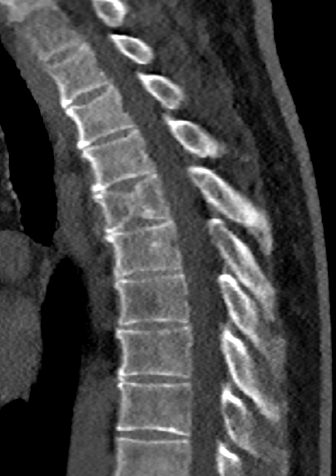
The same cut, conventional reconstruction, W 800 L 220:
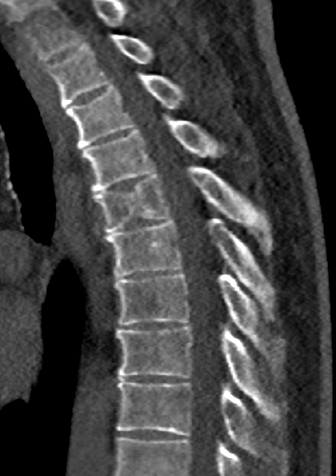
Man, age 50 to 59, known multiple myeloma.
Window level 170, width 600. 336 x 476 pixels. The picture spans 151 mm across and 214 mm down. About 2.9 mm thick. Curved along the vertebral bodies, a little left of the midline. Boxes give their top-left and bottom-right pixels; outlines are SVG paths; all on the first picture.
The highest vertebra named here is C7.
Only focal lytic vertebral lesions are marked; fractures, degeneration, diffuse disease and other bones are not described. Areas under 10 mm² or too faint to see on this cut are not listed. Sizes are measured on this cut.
Top picture: sagittal reconstruction of a spine CT, virtual monoenergetic reconstruction at 80 keV; low-dose, no contrast.
Levels shown: C7 to T10.
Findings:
| Finding | Size | Location |
|---|---|---|
| focal lytic lesion | 1.0 x 0.7 cm | in 2 parts (size of the first), x1=49 y1=10 x2=64 y2=29 and x1=31 y1=29 x2=49 y2=51 |
| focal lytic lesion | 0.8 x 0.7 cm | x1=111 y1=206 x2=128 y2=221 |
| focal lytic lesion | 0.9 x 0.6 cm | x1=144 y1=185 x2=158 y2=204 |